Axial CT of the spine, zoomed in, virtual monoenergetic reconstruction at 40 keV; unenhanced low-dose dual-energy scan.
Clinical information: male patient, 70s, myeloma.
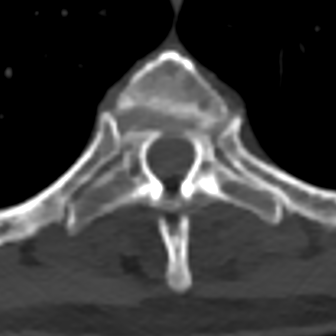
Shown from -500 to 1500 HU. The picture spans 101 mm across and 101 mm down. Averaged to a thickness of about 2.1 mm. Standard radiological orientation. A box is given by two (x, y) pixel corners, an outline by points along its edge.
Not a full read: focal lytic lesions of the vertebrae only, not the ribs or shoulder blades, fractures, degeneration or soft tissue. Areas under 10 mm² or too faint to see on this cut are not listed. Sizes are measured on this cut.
The slice lies in the thoracic spine.
Lesions:
No lytic lesion was outlined on this cut.